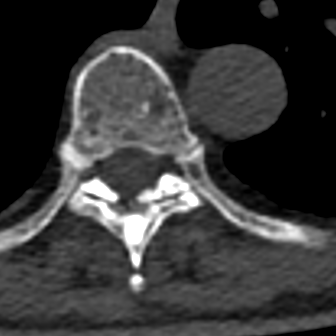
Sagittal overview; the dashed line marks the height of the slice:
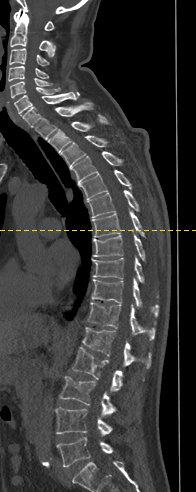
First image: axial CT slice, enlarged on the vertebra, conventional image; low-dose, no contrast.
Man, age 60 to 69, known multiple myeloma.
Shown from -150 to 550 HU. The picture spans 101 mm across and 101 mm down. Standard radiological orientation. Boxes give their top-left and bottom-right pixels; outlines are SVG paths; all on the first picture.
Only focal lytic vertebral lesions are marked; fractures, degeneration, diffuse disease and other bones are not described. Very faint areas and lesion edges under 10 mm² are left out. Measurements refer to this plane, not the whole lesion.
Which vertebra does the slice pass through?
The slice cuts parts of T7 and T8.
T7 lies at x1=67 y1=47 x2=200 y2=263.
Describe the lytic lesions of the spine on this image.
- 7 x 5 mm focal osteolytic lesion, at x1=150 y1=94 x2=167 y2=117.